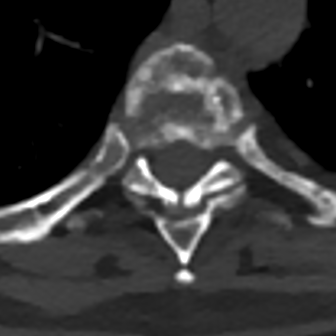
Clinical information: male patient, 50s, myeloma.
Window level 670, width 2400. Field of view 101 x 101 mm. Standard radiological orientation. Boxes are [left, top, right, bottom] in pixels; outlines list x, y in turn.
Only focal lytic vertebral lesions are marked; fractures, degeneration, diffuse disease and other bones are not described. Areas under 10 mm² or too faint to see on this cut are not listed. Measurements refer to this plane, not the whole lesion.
Transverse CT image centered on the spine, virtual monoenergetic reconstruction at 40 keV; low-dose, no contrast.
Thoracic spine.
The vertebra's cross-section is at [125, 45, 243, 262].
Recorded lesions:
| Label | Size on this cut | Position |
|---|---|---|
| focal osteolytic lesion | 10 mm | [171, 55, 201, 76] |
| focal osteolytic lesion | 7 mm | [220, 91, 229, 112] |